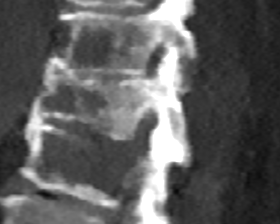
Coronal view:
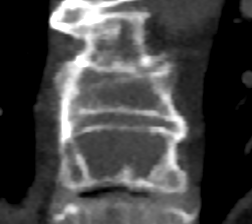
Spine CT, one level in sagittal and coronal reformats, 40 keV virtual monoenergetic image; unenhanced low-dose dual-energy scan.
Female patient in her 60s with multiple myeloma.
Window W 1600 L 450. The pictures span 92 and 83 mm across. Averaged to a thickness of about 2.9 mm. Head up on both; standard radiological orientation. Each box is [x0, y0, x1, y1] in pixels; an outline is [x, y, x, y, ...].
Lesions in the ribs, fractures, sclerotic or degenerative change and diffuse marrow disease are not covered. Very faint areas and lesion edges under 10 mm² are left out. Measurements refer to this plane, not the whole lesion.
Region: thoracic spine.
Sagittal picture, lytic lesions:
Focal osteolytic lesion, 1.6 x 1.3 cm, at [72, 27, 113, 66]. Focal osteolytic lesion, 1.1 x 0.9 cm, seen as 2 separate areas, of which the first was measured, [43, 84, 74, 112] and [82, 93, 106, 112]. 2.9 x 1.6 cm focal osteolytic lesion, outline [46, 135, 57, 135, 71, 142, 106, 149, 112, 191, 108, 193, 86, 183, 69, 184, 53, 174, 42, 178, 37, 168, 43, 162].
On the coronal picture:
Focal osteolytic lesion, 1.4 x 1.2 cm, outline [122, 20, 129, 25, 132, 33, 132, 43, 137, 53, 134, 60, 125, 59, 118, 51, 101, 51, 97, 48, 101, 40, 108, 45, 115, 43, 121, 33]. Focal osteolytic lesion, 2.0 x 0.9 cm, at [97, 81, 157, 108]. 3.1 x 1.6 cm focal osteolytic lesion, seen as 2 separate areas, of which the first was measured, outline [103, 130, 159, 135, 164, 139, 164, 152, 144, 177, 136, 176, 132, 167, 125, 164, 113, 176, 94, 178, 83, 154, 78, 151, 71, 155, 70, 149, 78, 135] and [72, 166, 81, 180]. Partly visible focal osteolytic lesion, outline [111, 203, 120, 214, 118, 218, 120, 223, 91, 223, 92, 220, 104, 219].
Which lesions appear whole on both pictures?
The lesion at [72, 27, 113, 66] (sagittal) is the one at [97, 20, 137, 60] (coronal): 14 mm front to back, 13 mm side to side, 13 mm tall.